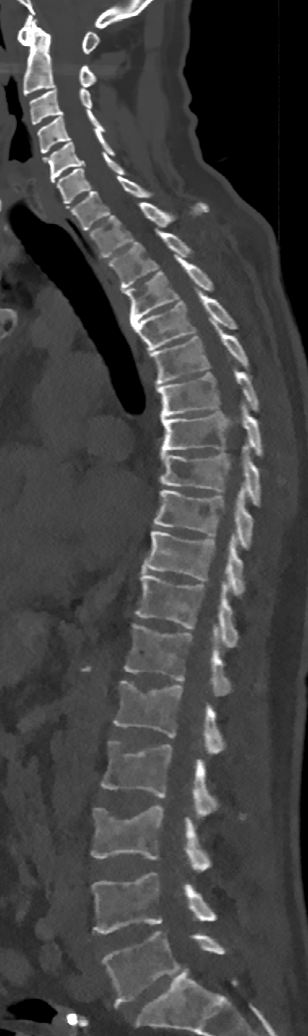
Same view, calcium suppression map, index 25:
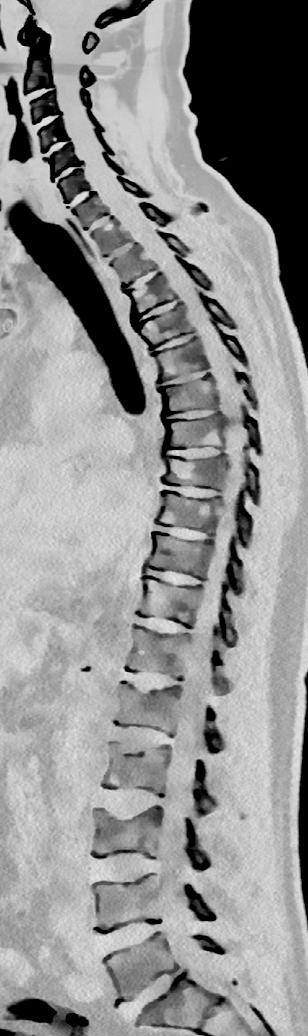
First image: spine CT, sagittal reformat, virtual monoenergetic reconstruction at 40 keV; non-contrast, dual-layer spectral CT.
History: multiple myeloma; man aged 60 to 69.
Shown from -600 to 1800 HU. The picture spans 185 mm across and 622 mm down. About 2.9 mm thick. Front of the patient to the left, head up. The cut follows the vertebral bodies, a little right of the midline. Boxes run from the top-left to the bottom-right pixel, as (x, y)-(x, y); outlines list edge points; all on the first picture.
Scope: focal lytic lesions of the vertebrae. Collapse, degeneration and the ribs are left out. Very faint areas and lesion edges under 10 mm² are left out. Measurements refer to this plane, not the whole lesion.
Levels shown: C1 to L5.
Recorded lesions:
| Label | Size on this cut | Position |
|---|---|---|
| lytic lesion | 7 x 5 mm | (103, 223)-(111, 231) |
| lytic lesion | 7 x 5 mm | (133, 263)-(141, 273) |
| lytic lesion | 5 x 4 mm | (141, 252)-(148, 259) |
| lytic lesion | 10 x 6 mm | (133, 287)-(147, 297) |
| lytic lesion | 8 x 6 mm | (145, 295)-(156, 305) |
| lytic lesion | 14 x 10 mm | (142, 321)-(161, 341) |
| lytic lesion | 10 x 7 mm | (162, 359)-(176, 373) |
| lytic lesion | 6 x 5 mm | (180, 391)-(187, 400) |
| lytic lesion | 8 x 5 mm | (201, 380)-(210, 389) |
| lytic lesion | 12 x 10 mm | (202, 429)-(221, 446) |
| lytic lesion | 16 x 12 mm | (171, 460)-(196, 479) |
| lytic lesion | 8 x 7 mm | (162, 511)-(174, 523) |
| lytic lesion | 4 x 3 mm | (185, 500)-(191, 505) |
| lytic lesion | 9 x 6 mm | (198, 504)-(209, 517) |
| lytic lesion | 5 x 4 mm | (193, 548)-(200, 556) |
| lytic lesion | 6 x 4 mm | (179, 613)-(187, 620) |
| lytic lesion | 6 x 2 mm | (161, 726)-(170, 730) |
| lytic lesion | 7 x 6 mm | (110, 774)-(119, 784) |
| lytic lesion | 7 x 4 mm | (116, 885)-(127, 891) |
| lytic lesion | 18 x 12 mm | seen as 2 separate areas, of which the first was measured, (132, 899)-(161, 918) and (142, 888)-(153, 892) |
| lytic lesion | 12 x 8 mm | (155, 954)-(173, 968) |